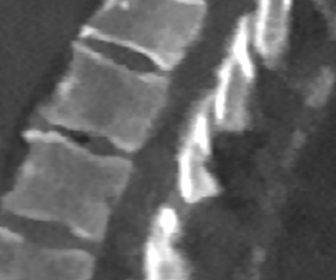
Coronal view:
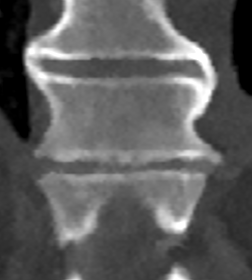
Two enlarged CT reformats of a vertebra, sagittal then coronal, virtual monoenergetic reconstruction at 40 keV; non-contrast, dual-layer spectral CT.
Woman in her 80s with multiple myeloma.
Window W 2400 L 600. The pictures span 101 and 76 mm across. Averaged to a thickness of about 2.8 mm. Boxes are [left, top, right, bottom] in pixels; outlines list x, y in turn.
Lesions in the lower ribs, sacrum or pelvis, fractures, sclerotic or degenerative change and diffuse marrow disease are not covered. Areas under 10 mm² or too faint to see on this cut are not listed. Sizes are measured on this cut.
Thoracic and lumbar spine.
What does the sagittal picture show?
No lytic lesion is recorded on this cut.
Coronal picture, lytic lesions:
No lytic lesion was outlined on this cut.